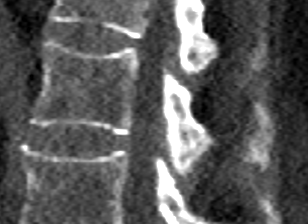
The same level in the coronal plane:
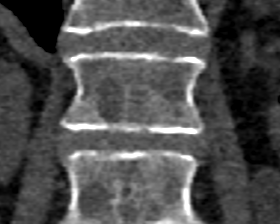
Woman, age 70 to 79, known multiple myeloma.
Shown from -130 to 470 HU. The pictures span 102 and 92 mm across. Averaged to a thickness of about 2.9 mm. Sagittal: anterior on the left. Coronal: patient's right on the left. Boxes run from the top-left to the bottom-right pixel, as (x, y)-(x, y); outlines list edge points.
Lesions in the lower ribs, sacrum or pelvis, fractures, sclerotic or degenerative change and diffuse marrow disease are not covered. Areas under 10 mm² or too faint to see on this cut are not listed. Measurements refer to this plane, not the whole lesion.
Two enlarged CT reformats of a vertebra, sagittal then coronal, standard (polyenergetic) image; low-dose, no contrast.
Region: thoracic and lumbar spine.
Centered on L1. Neighbors in view: T12 and L2.
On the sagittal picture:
| Label | Size on this cut | Position |
|---|---|---|
| osteolytic lesion | 1.4 x 1.0 cm | outline (105, 84) (114, 86) (115, 96) (121, 100) (121, 116) (113, 123) (96, 119) (92, 106) (92, 89) |
| osteolytic lesion | partly visible | outline (82, 173) (99, 179) (112, 196) (106, 202) (112, 211) (112, 223) (89, 223) (85, 216) (78, 215) (73, 208) (74, 201) (69, 198) (69, 194) (74, 191) (73, 187) |
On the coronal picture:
| Finding | Size | Location |
|---|---|---|
| osteolytic lesion | 1.4 x 0.9 cm | outline (114, 82) (121, 88) (124, 109) (118, 113) (116, 122) (109, 122) (100, 115) (96, 89) (105, 83) |
| osteolytic lesion | partly visible | seen as 2 separate areas, outline (93, 183) (109, 186) (112, 195) (109, 201) (112, 209) (112, 223) (101, 223) (99, 218) (85, 218) (81, 214) (78, 196) (84, 187) and (122, 201)-(136, 221) |
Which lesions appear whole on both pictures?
Sagittal (92, 84)-(121, 123) matches coronal (96, 82)-(124, 122); AP 10 mm, transverse 9 mm, craniocaudal 13 mm.